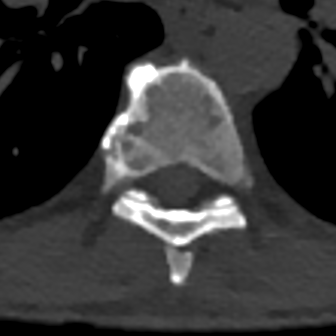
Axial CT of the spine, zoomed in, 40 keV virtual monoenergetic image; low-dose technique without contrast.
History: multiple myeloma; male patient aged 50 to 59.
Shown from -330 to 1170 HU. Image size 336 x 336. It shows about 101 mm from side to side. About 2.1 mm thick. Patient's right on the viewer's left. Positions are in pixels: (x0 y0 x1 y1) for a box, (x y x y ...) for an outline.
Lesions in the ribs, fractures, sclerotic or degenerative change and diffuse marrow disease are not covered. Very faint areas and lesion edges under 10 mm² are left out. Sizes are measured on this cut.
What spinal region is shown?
The slice lies in the thoracic spine.
Vertebra: (110 61 245 245).
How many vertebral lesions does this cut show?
One focal lytic lesion.
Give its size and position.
Focal lytic lesion, 4 x 3 mm, at (209 115 220 126).